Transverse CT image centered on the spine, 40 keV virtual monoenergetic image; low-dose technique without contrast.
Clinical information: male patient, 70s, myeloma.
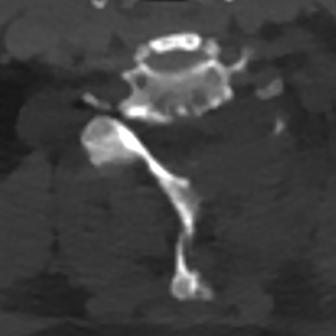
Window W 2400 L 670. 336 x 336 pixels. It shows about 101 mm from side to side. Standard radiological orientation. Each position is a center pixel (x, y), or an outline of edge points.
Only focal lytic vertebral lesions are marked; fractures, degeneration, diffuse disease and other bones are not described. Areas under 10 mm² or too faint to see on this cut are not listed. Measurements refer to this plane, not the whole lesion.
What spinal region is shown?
Cervical spine.
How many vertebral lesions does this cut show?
One osteolytic lesion.
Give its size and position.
0.8 x 0.5 cm osteolytic lesion, outline (196, 89) (203, 90) (204, 103) (194, 105) (194, 113) (190, 114) (185, 102).